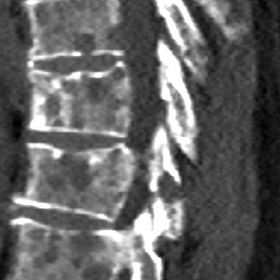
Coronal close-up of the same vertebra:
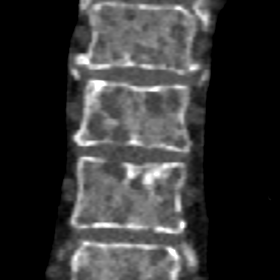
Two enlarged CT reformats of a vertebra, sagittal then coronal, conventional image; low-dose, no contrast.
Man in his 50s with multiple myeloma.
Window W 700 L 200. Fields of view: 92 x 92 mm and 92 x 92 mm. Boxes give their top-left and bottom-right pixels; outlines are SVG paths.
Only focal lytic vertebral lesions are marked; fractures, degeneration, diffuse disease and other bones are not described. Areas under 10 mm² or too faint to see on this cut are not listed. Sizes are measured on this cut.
The pictures show the thoracic spine.
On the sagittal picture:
- Osteolytic lesion, 10 x 7 mm, at x1=66 y1=32 x2=94 y2=55.
- Osteolytic lesion, 7 x 5 mm, at x1=107 y1=28 x2=121 y2=47.
- Osteolytic lesion, 7 x 4 mm, at x1=45 y1=96 x2=59 y2=115.
- Osteolytic lesion, 8 x 6 mm, seen as 2 separate areas, of which the first was measured, x1=87 y1=79 x2=106 y2=102 and x1=111 y1=68 x2=122 y2=81.
- Osteolytic lesion, 15 x 12 mm, at x1=48 y1=154 x2=92 y2=191.
- Osteolytic lesion, 10 x 7 mm, at x1=160 y1=173 x2=180 y2=202.
- Osteolytic lesion, 11 x 5 mm, at x1=42 y1=232 x2=59 y2=262.
- Osteolytic lesion, partly visible, at x1=72 y1=231 x2=112 y2=279.
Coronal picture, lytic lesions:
- Osteolytic lesion, 6 x 4 mm, at x1=95 y1=35 x2=106 y2=52.
- Osteolytic lesion, 10 x 6 mm, seen as 2 separate areas, of which the first was measured, x1=169 y1=24 x2=186 y2=52 and x1=131 y1=46 x2=164 y2=63.
- Osteolytic lesion, 14 x 9 mm, seen as 2 separate areas, of which the first was measured, x1=88 y1=113 x2=130 y2=141 and x1=100 y1=88 x2=122 y2=120.
- Osteolytic lesion, 8 x 6 mm, seen as 2 separate areas, of which the first was measured, x1=145 y1=93 x2=162 y2=116 and x1=169 y1=92 x2=179 y2=108.
- Osteolytic lesion, 5 x 2 mm, at x1=79 y1=217 x2=94 y2=223.
- Osteolytic lesion, 9 x 6 mm, seen as 4 separate areas, of which the first was measured, x1=110 y1=195 x2=132 y2=221, outline M173 168L180 170L179 178L172 184L174 193L158 194L156 187L166 182Z, x1=102 y1=166 x2=123 y2=178 and x1=131 y1=179 x2=141 y2=189.
- Osteolytic lesion, partly visible, at x1=75 y1=268 x2=91 y2=279.
- Osteolytic lesion, 7 x 5 mm, seen as 3 separate areas, of which the first was measured, x1=150 y1=246 x2=165 y2=265, x1=123 y1=270 x2=140 y2=279 and x1=149 y1=272 x2=168 y2=279.